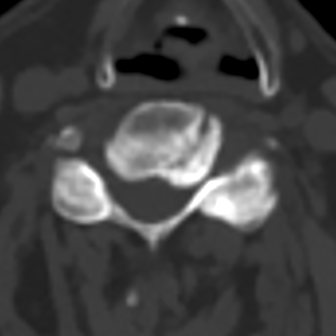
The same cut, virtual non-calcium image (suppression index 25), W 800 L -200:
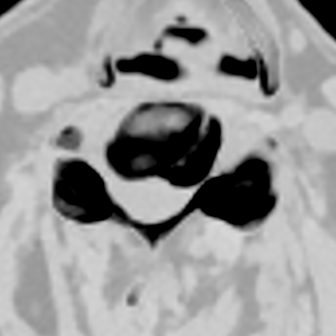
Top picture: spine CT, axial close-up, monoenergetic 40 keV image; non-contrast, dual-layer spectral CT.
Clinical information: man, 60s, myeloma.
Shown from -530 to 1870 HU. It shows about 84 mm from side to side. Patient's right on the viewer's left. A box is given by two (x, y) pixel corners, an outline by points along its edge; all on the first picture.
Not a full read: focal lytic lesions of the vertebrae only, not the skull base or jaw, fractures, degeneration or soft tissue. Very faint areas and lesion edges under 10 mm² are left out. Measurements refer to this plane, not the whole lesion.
The slice lies in the cervical spine.
Spine lesions on this image:
No focal lytic lesion is marked on this image.